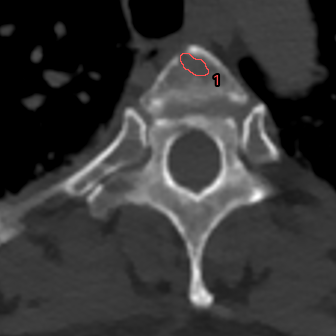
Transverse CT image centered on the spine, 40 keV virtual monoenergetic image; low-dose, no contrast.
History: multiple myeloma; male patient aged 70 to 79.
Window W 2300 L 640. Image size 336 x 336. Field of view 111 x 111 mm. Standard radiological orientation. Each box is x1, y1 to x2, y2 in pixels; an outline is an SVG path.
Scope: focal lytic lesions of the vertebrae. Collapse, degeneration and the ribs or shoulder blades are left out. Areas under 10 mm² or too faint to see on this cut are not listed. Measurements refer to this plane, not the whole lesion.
The slice lies in the thoracic spine.
Levels in the slice: T3 and T4.
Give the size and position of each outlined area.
1. 10 x 5 mm lytic lesion, at x1=181 y1=54 x2=207 y2=74.